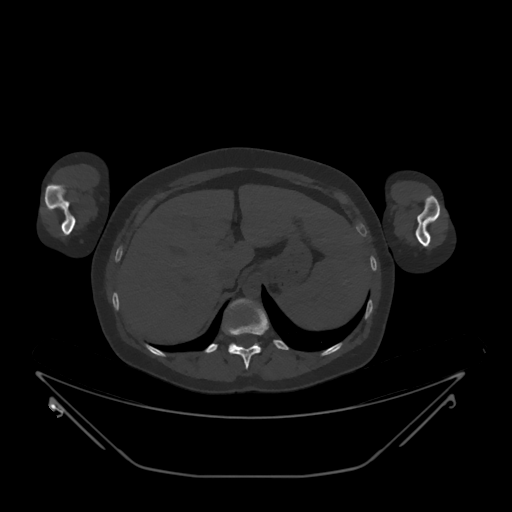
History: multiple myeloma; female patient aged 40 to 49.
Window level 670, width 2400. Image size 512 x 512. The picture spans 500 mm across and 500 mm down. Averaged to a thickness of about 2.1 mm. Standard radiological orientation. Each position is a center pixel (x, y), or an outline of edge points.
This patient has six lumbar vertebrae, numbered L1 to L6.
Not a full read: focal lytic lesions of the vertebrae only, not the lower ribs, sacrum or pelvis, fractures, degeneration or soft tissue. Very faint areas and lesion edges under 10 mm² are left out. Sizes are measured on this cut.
CT, axial slice, full field of view, virtual monoenergetic reconstruction at 40 keV; low-dose technique without contrast.
Region: thoracic and lumbar spine.
The slice cuts parts of T12 and L1.
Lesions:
No lytic lesion is recorded on this cut.